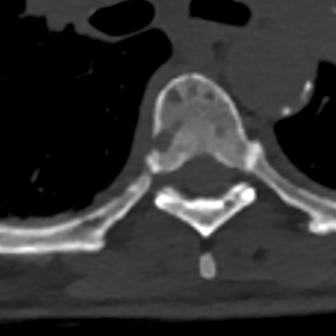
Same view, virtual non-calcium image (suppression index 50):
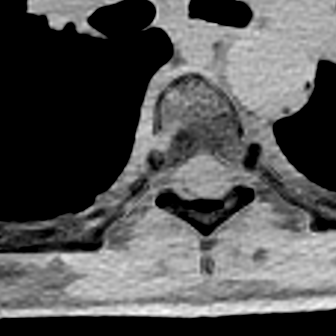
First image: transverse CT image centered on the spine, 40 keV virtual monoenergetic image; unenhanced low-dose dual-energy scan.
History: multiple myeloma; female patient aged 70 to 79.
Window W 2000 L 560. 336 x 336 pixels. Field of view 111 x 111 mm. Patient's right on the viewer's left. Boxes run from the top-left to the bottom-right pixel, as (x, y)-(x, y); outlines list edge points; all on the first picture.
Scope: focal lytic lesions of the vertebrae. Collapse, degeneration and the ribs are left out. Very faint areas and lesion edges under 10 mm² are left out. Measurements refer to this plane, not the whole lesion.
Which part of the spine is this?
Region: thoracic spine.
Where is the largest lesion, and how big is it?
7 by 6 mm osteolytic lesion, at (153, 132)-(171, 152).
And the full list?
7 by 6 mm osteolytic lesion, at (153, 132)-(171, 152).
5 by 4 mm osteolytic lesion, at (167, 90)-(181, 101).